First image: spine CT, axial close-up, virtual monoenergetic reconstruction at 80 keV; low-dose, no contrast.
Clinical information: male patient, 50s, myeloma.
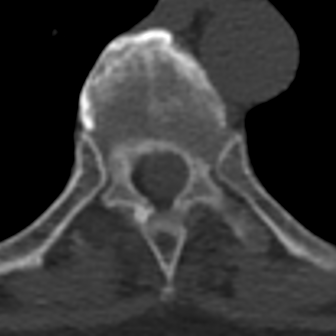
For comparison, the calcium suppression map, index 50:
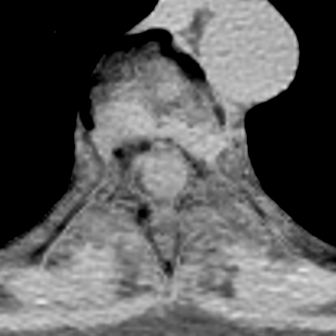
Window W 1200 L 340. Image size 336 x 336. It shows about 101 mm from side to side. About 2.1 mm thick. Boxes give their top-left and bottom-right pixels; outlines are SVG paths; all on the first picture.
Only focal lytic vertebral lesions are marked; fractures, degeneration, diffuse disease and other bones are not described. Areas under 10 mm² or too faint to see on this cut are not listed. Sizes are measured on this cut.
The slice lies in the thoracic spine.
Findings:
No lytic lesion is recorded on this cut.